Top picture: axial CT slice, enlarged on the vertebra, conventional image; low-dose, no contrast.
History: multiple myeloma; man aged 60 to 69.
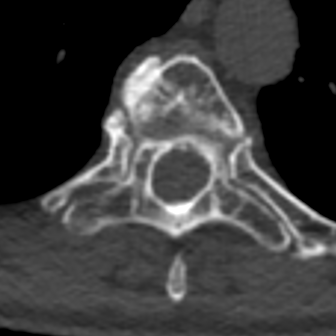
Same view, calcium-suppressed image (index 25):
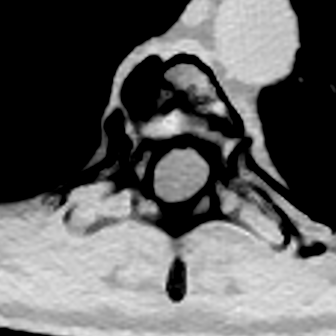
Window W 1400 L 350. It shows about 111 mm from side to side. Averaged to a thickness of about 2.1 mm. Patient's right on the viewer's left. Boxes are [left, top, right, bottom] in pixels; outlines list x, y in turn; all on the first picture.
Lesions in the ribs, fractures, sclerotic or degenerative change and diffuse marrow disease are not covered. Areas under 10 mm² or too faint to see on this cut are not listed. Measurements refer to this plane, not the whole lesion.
The slice lies in the thoracic spine.
The slice cuts parts of T5 and T6.
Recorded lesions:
- 18 mm focal lytic lesion, in 2 parts (size of the first), outline [181, 63, 197, 67, 208, 78, 205, 86, 213, 87, 215, 91, 211, 95, 200, 92, 193, 83, 179, 86, 175, 80, 164, 74, 169, 67] and [202, 102, 224, 115].